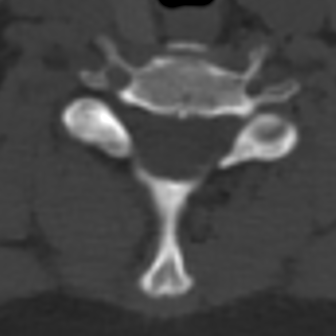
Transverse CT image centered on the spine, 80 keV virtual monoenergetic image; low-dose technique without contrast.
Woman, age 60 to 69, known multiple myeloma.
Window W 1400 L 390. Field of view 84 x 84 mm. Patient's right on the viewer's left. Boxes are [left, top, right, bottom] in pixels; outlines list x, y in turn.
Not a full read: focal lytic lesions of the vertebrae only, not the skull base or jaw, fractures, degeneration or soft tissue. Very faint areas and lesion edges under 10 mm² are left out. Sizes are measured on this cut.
The slice lies in the cervical spine.
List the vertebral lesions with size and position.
No lytic lesion is recorded on this cut.